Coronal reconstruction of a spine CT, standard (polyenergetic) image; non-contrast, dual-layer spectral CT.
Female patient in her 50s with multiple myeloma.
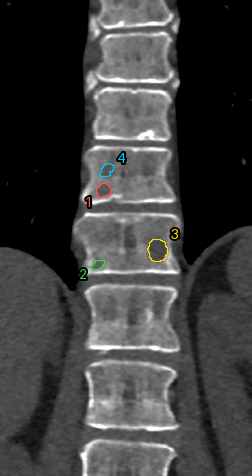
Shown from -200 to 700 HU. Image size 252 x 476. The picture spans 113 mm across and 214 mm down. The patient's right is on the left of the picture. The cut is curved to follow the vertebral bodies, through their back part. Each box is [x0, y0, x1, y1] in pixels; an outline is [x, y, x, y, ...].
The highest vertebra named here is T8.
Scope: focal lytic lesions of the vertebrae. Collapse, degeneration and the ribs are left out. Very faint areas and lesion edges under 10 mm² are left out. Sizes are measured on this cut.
The image shows T8 to L3.
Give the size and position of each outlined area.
1. 6 by 5 mm focal osteolytic lesion, at [97, 184, 110, 196].
2. 6 by 3 mm focal osteolytic lesion, at [92, 261, 103, 268].
3. Focal osteolytic lesion, 10 by 8 mm, at [148, 240, 166, 260]; about 60 HU inside.
4. 7 by 4 mm focal osteolytic lesion, at [100, 164, 112, 175].